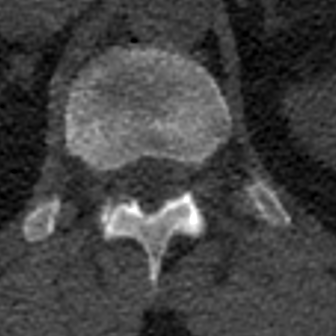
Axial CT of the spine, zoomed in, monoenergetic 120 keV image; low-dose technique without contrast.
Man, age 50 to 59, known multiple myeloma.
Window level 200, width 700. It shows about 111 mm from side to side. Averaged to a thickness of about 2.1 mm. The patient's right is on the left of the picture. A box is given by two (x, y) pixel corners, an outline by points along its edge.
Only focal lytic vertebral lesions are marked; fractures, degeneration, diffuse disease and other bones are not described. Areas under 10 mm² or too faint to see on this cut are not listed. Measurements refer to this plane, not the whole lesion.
Thoracic spine.
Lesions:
No lytic lesion is recorded on this cut.